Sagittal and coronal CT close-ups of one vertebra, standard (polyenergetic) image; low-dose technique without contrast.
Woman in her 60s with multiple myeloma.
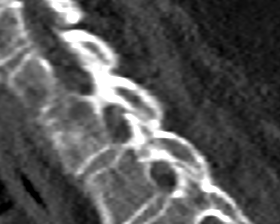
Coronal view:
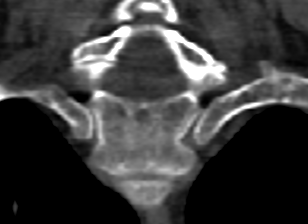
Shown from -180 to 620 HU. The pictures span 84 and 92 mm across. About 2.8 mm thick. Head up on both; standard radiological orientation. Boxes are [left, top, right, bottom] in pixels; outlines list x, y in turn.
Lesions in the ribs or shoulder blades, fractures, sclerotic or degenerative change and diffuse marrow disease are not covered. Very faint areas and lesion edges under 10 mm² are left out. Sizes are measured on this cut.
Region: cervical and thoracic spine.
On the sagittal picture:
Partly shown lytic lesion, at [0, 27, 7, 52].
6 by 5 mm lytic lesion, at [27, 88, 42, 108].
7 by 5 mm lytic lesion, at [69, 102, 92, 119].
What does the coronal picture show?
- 9 by 5 mm lytic lesion, at [162, 103, 189, 120].
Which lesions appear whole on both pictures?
Sagittal [69, 102, 92, 119] matches coronal [162, 103, 189, 120].